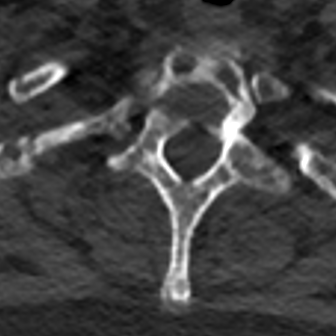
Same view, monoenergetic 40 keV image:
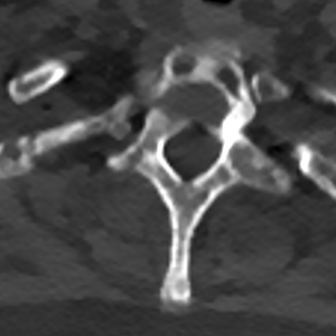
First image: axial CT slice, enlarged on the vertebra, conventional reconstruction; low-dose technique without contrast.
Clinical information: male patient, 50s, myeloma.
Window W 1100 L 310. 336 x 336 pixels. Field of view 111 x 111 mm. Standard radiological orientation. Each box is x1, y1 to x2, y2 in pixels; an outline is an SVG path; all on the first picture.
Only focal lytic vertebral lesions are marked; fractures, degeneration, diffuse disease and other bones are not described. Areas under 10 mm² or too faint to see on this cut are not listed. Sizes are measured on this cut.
The slice lies in the thoracic spine.
Levels in the slice: T1 and T2.
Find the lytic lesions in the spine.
- Lytic lesion, 1.4 x 1.0 cm, seen as 2 separate areas, of which the first was measured, outline M194 87H209L215 90L227 105L224 115L217 124L206 121L196 111L190 99L191 90Z and x1=220 y1=69 x2=237 y2=91.